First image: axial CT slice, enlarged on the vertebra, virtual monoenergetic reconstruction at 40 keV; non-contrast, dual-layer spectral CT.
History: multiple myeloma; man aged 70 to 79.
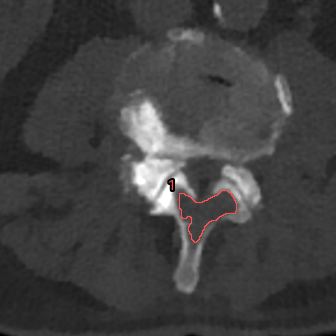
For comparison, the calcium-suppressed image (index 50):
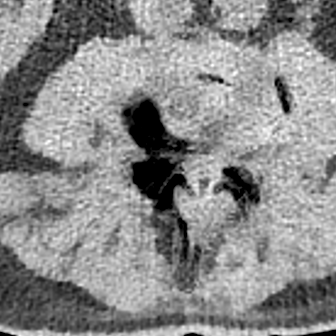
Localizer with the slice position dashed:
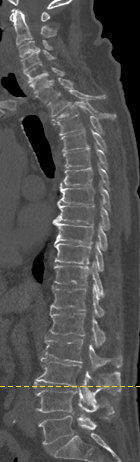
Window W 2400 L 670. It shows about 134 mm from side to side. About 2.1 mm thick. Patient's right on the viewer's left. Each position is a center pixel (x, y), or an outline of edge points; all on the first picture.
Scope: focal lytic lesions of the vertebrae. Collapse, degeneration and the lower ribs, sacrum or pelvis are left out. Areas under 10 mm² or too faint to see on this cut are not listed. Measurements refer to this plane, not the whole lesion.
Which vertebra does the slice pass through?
Levels in the slice: L3 and L4.
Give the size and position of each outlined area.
1. Focal lytic lesion, 24 mm, outline (222, 191) (226, 191) (232, 197) (235, 203) (234, 212) (225, 212) (215, 219) (209, 220) (203, 226) (195, 241) (189, 230) (192, 217) (190, 215) (182, 216) (180, 194) (189, 197) (195, 203) (202, 203) (217, 196).